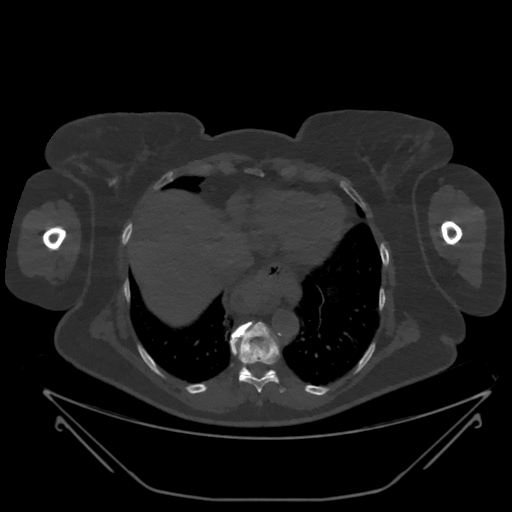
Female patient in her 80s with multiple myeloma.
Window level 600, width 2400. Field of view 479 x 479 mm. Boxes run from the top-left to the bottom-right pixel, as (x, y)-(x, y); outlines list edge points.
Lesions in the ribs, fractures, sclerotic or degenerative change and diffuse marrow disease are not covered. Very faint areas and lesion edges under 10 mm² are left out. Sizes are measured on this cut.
Axial CT slice of the trunk, 40 keV virtual monoenergetic image; low-dose technique without contrast.
Region: thoracic spine.
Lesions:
No lytic lesion is recorded on this cut.